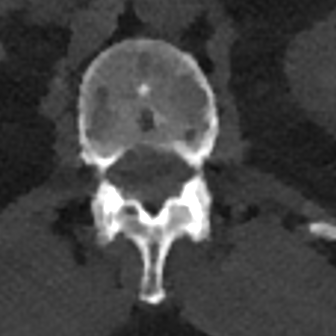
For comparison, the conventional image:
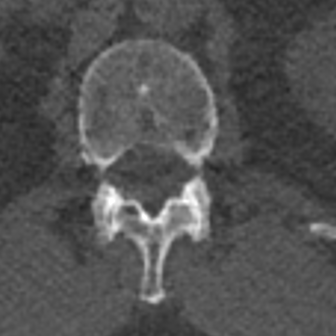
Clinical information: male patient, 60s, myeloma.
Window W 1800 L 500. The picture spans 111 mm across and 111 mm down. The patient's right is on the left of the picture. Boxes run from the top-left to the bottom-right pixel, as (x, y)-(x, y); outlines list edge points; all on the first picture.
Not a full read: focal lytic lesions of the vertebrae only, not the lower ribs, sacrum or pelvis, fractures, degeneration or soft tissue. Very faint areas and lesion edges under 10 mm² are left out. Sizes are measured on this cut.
Top picture: spine CT, axial close-up, virtual monoenergetic reconstruction at 40 keV; low-dose, no contrast.
The slice lies in the thoracic and lumbar spine.
The slice cuts parts of T12 and L1.
The vertebra's cross-section is at (77, 40)-(218, 243).
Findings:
[{"label": "focal lytic lesion", "size": "7 x 4 mm", "location": "(140, 111)-(152, 131)"}]